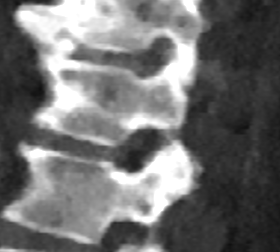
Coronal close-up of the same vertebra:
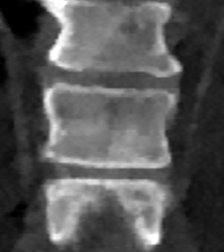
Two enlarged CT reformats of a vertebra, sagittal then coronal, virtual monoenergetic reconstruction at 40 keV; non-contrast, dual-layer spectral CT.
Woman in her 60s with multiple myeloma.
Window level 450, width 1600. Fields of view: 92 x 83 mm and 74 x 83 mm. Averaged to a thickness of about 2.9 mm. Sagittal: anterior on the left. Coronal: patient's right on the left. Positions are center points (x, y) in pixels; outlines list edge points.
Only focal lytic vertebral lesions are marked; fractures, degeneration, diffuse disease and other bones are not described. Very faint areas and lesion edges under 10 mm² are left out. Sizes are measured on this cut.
The pictures show the thoracic and lumbar spine.
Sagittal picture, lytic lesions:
Focal osteolytic lesion, 6 x 4 mm, at center (143, 11). 8 x 5 mm focal osteolytic lesion, at center (107, 95).
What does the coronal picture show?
Focal osteolytic lesion, 9 x 6 mm, at center (67, 109).
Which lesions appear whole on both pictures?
Sagittal center (107, 95) matches coronal center (67, 109); AP 5 mm, transverse 8 mm, craniocaudal 8 mm.